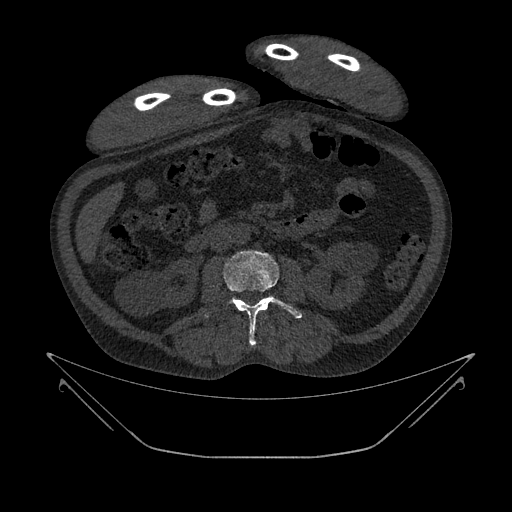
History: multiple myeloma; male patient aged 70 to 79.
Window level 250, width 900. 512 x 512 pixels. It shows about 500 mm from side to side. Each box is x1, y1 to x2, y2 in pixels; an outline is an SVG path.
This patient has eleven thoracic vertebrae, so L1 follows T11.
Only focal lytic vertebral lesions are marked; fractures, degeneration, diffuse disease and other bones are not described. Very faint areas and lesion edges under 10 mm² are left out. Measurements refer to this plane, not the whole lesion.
Transverse CT image of the body, conventional reconstruction; non-contrast, dual-layer spectral CT.
The slice lies in the lumbar spine.
Level: L3.
Lesions:
No lytic lesion was outlined on this cut.